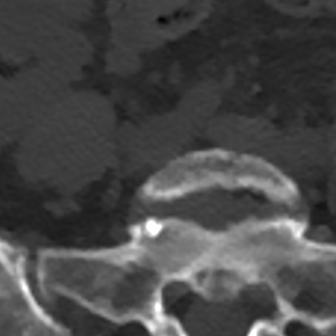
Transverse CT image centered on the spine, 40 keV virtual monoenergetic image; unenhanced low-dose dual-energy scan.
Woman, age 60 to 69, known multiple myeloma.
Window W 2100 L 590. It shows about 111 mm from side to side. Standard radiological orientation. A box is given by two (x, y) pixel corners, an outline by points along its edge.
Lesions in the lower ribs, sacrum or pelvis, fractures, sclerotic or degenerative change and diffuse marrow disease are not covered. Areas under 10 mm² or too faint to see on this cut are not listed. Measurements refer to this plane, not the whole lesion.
Region: lumbar spine.
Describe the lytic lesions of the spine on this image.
No focal lytic lesion is marked on this image.